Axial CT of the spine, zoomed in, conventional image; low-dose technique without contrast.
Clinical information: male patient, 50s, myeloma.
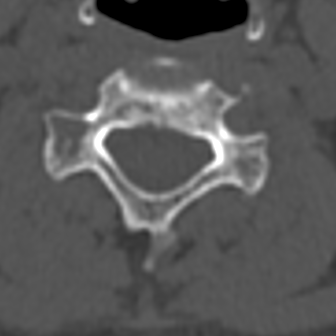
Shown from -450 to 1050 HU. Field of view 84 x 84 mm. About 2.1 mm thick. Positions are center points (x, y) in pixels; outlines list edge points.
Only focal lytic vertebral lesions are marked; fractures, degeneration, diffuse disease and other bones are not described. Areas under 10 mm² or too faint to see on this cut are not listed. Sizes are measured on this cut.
Cervical spine.
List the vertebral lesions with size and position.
Lytic lesion, 11 mm, outline (55, 117) (84, 124) (85, 130) (74, 155) (68, 151) (71, 145) (68, 138) (57, 150) (57, 130) (53, 124).
Summary: one lytic lesion.